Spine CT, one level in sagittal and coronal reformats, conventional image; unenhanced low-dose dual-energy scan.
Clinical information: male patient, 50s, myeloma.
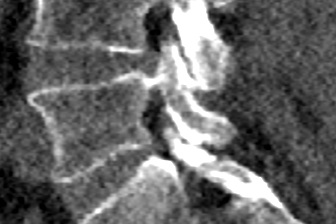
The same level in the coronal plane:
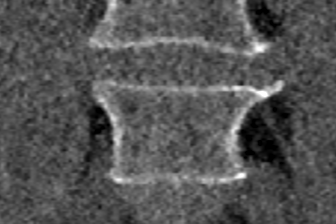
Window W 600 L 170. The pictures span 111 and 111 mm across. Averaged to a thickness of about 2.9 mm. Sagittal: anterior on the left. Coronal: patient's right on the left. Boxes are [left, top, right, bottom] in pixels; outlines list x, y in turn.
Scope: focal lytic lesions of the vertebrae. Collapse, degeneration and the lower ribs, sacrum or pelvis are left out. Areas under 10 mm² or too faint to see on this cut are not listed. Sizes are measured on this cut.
Region: lumbar spine.
The pictures are centered on L5. Neighbors in view: L4.
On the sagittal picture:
No focal lytic lesion is marked on this image.
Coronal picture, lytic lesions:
No lytic lesion was outlined on this cut.